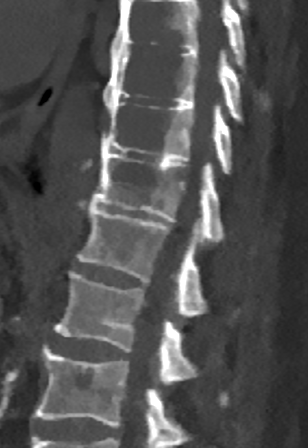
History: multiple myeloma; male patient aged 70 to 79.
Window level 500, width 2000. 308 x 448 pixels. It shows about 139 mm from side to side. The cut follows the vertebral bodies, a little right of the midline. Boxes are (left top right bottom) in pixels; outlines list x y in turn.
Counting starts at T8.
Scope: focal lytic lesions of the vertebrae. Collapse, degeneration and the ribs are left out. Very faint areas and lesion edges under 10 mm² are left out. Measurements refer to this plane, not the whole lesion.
Sagittal reconstruction of a spine CT, 40 keV virtual monoenergetic image; low-dose, no contrast.
Vertebrae in view: T8 to L3.
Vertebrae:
T8: (112 0 245 67)
T9: (103 49 243 121)
T10: (101 96 230 172)
T11: (92 149 223 241)
T12: (77 203 204 316)
L1: (55 273 194 383)
L2: (36 347 185 447)
L3: (32 438 117 447)
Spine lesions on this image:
Partly visible focal osteolytic lesion, outline (136 0 170 2 171 15 165 17 165 24 171 29 178 30 182 42 176 46 160 45 156 41 134 46 129 35 129 18 131 6). Focal osteolytic lesion, 30 mm, outline (133 52 180 55 182 62 174 78 178 93 175 97 129 94 123 89 125 70). Focal osteolytic lesion, 27 mm, outline (127 105 164 110 169 114 169 127 163 136 161 150 125 146 116 140 118 108). 21 mm focal osteolytic lesion, at (110 162 156 189). Focal osteolytic lesion, 6 mm, at (176 169 185 180). Focal osteolytic lesion, 9 mm, at (75 373 91 389).
Summary: six focal osteolytic lesions.